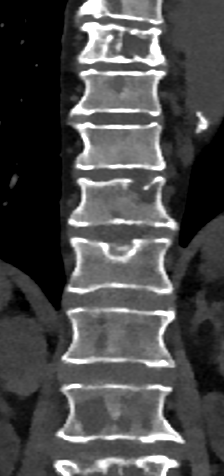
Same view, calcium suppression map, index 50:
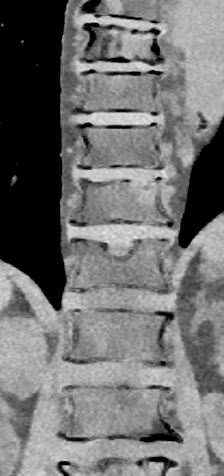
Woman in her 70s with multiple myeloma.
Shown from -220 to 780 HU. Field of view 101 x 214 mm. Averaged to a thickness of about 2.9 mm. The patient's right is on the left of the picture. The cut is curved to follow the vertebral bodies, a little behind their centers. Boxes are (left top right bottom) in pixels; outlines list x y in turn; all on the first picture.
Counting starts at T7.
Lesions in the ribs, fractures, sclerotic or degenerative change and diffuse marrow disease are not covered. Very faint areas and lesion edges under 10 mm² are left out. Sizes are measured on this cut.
Top picture: spine CT, coronal reformat, virtual monoenergetic reconstruction at 40 keV; low-dose, no contrast.
The image shows T7 to L3.
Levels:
T7: (79 0 161 23)
T8: (79 22 163 64)
T9: (73 70 163 114)
T10: (75 123 165 169)
T11: (68 178 175 227)
T12: (66 238 171 293)
L1: (62 309 174 366)
L2: (58 384 182 441)
L3: (55 456 177 475)
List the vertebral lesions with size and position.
Focal lytic lesion, partly shown, at (107 0 121 12). 2.2 x 1.2 cm focal lytic lesion, at (107 30 152 58). Focal lytic lesion, 1.0 x 0.8 cm, at (114 75 132 92). Focal lytic lesion, 1.5 x 1.0 cm, outline (134 181 140 182 141 188 147 190 149 193 155 188 155 183 158 182 159 185 154 193 154 200 148 203 141 201 136 203 138 198 136 197 135 192 127 187 129 183). Focal lytic lesion, 0.8 x 0.4 cm, at (96 333 104 348). Focal lytic lesion, 2.2 x 1.5 cm, outline (99 396 102 397 102 406 108 412 109 419 119 420 119 423 108 423 101 426 99 431 88 434 84 430 80 419 77 419 75 423 75 405 82 405 86 401 88 402 90 399). Focal lytic lesion, partly shown, in 3 parts, (88 465 122 475), (124 467 143 475) and (149 463 156 471).
Total: seven focal lytic lesions.